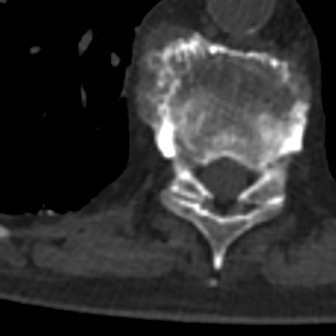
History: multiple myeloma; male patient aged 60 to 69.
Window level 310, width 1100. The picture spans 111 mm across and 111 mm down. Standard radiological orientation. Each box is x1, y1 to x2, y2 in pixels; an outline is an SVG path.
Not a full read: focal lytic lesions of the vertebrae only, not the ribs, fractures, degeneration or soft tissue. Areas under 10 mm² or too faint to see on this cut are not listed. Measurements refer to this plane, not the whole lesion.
Transverse CT image centered on the spine, conventional reconstruction; low-dose, no contrast.
Thoracic spine.
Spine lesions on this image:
- Focal osteolytic lesion, 38 by 15 mm, outline M223 58L231 65L232 85L240 81L241 70L247 80L253 74H259L274 88L284 87L295 98L292 105L280 117H274L270 110L271 103L262 104L259 111H251L248 103L235 105L227 102L203 85L182 92L181 79L193 80V67L197 62L207 68L215 63L220 71Z.